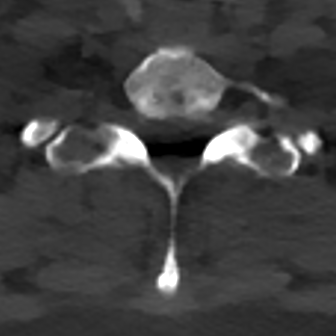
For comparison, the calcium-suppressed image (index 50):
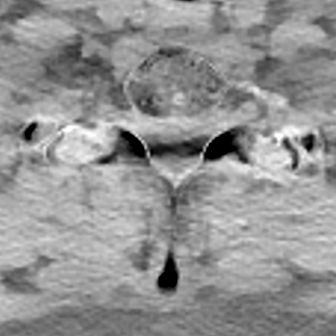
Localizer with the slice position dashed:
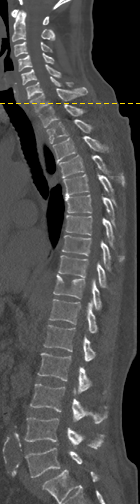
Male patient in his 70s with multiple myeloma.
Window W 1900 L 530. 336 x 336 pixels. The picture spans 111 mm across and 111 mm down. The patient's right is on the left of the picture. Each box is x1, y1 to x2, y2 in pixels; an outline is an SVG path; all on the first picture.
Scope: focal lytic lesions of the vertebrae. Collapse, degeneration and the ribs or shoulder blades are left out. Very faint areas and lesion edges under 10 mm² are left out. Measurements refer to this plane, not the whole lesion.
Top picture: axial CT of the spine, zoomed in, 40 keV virtual monoenergetic image; non-contrast, dual-layer spectral CT.
The slice cuts parts of C7 and T1.
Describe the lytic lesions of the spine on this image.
No lytic lesion was outlined on this cut.